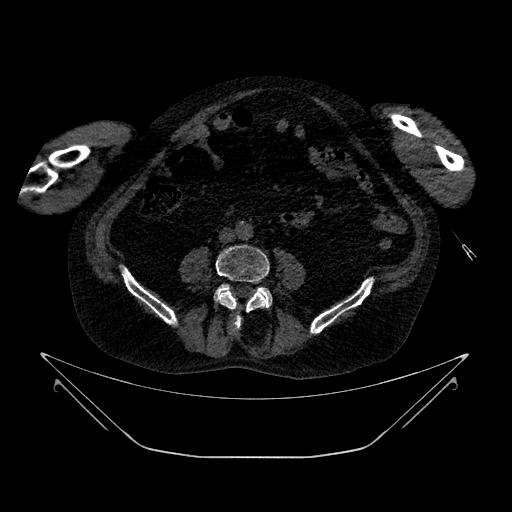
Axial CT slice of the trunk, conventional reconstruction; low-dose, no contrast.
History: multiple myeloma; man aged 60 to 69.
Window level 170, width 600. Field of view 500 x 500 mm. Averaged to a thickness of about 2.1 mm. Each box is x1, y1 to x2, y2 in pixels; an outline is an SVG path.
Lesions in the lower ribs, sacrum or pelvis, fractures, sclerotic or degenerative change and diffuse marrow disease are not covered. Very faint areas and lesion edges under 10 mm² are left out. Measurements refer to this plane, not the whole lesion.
Lumbar spine.
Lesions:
No focal lytic lesion is marked on this image.